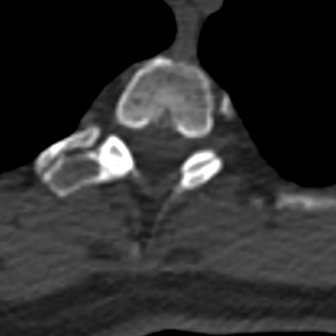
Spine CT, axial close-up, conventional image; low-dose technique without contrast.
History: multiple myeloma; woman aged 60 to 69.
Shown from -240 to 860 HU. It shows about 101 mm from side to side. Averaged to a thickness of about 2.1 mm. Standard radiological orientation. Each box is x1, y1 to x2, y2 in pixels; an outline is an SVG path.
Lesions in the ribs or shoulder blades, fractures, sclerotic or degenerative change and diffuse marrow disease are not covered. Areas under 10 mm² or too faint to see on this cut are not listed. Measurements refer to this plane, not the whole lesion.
Thoracic spine.
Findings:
No lytic lesion was outlined on this cut.